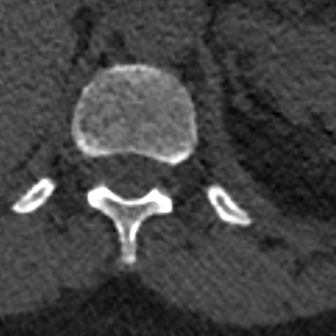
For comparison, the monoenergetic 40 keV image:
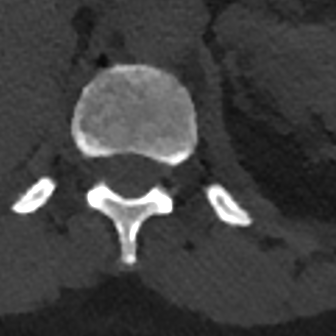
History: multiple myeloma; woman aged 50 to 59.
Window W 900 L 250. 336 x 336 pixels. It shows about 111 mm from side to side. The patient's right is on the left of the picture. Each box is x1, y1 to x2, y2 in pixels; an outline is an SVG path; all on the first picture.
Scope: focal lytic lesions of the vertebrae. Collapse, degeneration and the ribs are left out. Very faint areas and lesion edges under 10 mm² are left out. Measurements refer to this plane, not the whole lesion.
First image: spine CT, axial close-up, conventional reconstruction; non-contrast, dual-layer spectral CT.
The slice lies in the thoracic spine.
Lesions:
No focal lytic lesion is marked on this image.